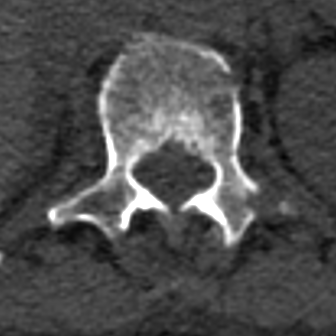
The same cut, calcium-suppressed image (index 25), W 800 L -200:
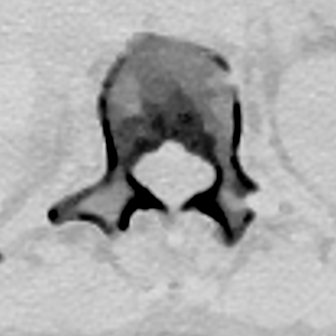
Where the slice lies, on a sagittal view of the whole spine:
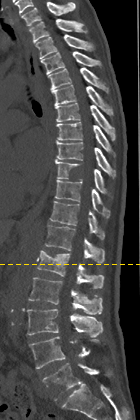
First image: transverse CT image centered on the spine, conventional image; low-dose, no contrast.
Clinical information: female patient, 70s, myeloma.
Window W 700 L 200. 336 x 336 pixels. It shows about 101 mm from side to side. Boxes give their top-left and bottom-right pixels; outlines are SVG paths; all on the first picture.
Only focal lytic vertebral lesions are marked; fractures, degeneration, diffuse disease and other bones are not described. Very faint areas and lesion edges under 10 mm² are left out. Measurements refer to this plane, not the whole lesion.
The slice passes through L1.
The vertebra's cross-section is at x1=48 y1=35 x2=287 y2=243.
Findings:
Focal osteolytic lesion, 8 by 6 mm, in 2 parts (size of the first), x1=211 y1=94 x2=229 y2=118 and x1=217 y1=72 x2=232 y2=83.
Total: one focal osteolytic lesion.